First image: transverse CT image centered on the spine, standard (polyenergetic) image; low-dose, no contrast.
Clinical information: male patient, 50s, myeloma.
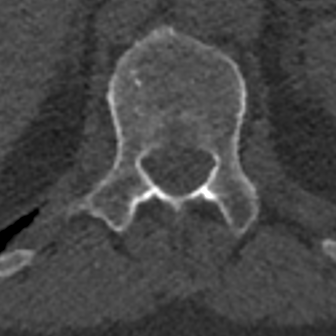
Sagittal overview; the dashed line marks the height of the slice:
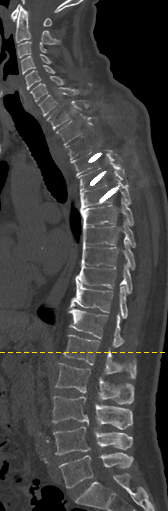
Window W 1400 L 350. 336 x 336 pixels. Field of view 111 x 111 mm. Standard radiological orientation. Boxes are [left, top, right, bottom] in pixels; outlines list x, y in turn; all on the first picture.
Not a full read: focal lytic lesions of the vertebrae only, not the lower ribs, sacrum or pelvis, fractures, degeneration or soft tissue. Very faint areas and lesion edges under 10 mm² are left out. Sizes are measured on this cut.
This is L1.
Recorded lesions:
No focal lytic lesion is marked on this image.